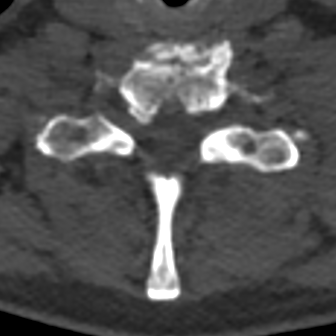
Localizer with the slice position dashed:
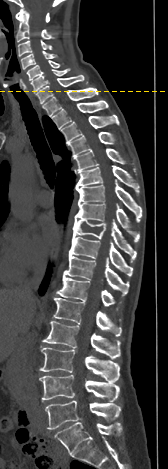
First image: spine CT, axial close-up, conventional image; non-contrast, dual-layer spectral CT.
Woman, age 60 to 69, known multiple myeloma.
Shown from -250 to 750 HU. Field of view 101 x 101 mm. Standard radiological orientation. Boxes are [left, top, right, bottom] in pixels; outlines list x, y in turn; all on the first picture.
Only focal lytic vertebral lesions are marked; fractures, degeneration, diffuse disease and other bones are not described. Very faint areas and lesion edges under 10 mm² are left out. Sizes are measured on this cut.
The slice cuts parts of C6, C7 and T1.
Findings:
No lytic lesion is recorded on this cut.